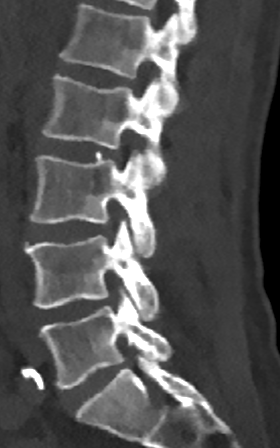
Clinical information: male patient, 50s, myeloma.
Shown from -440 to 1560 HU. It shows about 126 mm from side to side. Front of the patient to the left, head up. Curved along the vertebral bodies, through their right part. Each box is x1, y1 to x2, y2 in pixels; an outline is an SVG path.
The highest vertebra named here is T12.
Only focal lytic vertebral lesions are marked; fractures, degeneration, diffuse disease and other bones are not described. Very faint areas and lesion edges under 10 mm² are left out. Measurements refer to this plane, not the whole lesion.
Spine CT, sagittal reformat, 40 keV virtual monoenergetic image; non-contrast, dual-layer spectral CT.
Levels shown: T12 to L5.
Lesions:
Osteolytic lesion, 12 mm, at x1=92 y1=170 x2=103 y2=195.
Summary: one osteolytic lesion.